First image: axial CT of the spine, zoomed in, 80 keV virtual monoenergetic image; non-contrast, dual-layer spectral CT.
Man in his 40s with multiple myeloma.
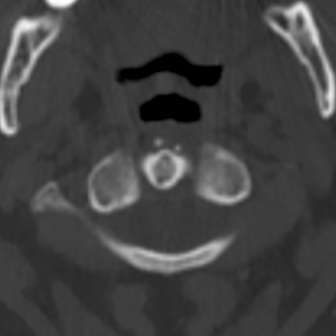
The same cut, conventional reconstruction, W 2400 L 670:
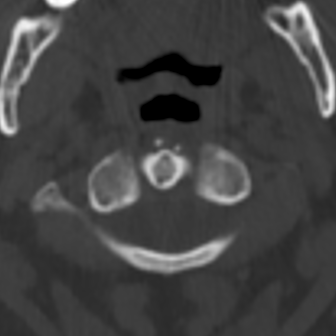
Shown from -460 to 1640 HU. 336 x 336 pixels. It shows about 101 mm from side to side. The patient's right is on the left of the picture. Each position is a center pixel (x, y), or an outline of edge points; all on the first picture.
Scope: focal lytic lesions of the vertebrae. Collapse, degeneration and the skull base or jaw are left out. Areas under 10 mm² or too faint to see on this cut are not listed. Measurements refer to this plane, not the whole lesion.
The slice cuts parts of C1 and C2.
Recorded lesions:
No lytic lesion is recorded on this cut.